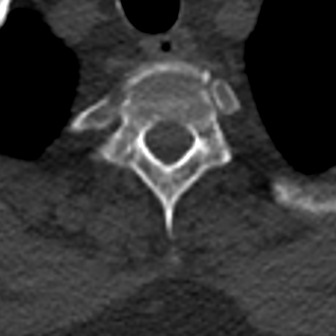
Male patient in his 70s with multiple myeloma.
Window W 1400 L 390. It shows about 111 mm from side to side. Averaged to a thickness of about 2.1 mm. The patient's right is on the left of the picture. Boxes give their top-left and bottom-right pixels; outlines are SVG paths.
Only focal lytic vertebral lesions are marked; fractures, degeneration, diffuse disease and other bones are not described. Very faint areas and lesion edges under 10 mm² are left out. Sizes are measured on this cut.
Axial CT slice, enlarged on the vertebra, standard (polyenergetic) image; unenhanced low-dose dual-energy scan.
Region: thoracic spine.
The slice cuts parts of T1 and T2.
Vertebra: x1=98 y1=91 x2=230 y2=228.
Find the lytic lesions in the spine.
No lytic lesion is recorded on this cut.